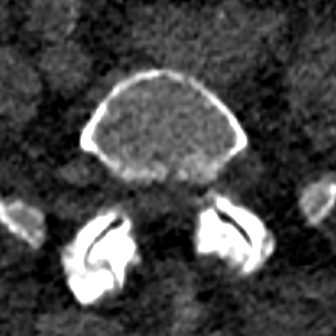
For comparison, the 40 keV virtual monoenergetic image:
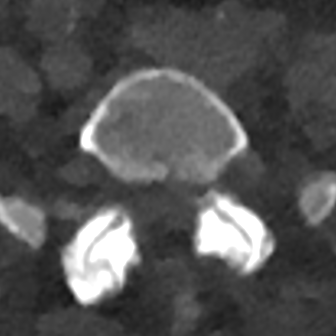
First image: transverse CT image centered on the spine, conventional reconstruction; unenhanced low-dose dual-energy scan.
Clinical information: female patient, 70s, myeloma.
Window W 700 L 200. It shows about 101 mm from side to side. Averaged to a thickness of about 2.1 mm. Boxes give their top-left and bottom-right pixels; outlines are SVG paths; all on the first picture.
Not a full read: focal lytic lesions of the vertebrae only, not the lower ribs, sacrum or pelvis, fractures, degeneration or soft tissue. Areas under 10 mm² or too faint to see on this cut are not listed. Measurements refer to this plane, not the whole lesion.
Region: lumbar spine.
This is L5.
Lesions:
6 by 5 mm focal osteolytic lesion, at x1=114 y1=112 x2=132 y2=129.